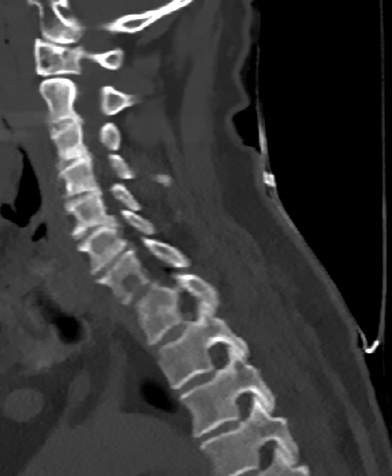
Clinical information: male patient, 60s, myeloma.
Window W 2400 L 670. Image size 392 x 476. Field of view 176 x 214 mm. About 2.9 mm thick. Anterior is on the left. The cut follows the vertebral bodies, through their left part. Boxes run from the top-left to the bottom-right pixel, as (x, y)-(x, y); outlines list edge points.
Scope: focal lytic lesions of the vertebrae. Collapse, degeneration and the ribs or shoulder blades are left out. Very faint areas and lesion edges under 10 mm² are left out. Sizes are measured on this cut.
Sagittal reconstruction of a spine CT, 40 keV virtual monoenergetic image; low-dose technique without contrast.
Vertebrae in view: C1 to T5.
Recorded lesions:
Focal lytic lesion, 8 x 8 mm, at (122, 274)-(139, 291).
In all, one focal lytic lesion on this image.